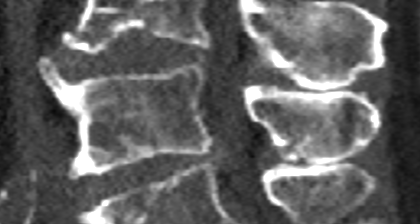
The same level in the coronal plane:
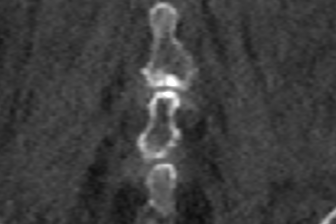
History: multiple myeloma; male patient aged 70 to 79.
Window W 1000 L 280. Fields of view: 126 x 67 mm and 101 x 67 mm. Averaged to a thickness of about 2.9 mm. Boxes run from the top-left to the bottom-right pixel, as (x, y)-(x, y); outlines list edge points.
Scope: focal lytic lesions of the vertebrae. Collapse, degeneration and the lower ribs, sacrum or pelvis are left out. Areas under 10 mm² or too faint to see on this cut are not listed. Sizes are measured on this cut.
Two enlarged CT reformats of a vertebra, sagittal then coronal, conventional reconstruction; unenhanced low-dose dual-energy scan.
Region: lumbar spine.
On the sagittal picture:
- Focal osteolytic lesion, partly visible, outline (101, 0) (133, 0) (133, 5) (126, 14) (111, 19) (109, 16) (118, 14) (120, 8) (109, 3) (101, 4).
- Focal osteolytic lesion, 20 x 10 mm, at (92, 120)-(156, 152); about 80 HU inside.
- Focal osteolytic lesion, 5 x 4 mm, at (339, 126)-(351, 143).
- Focal osteolytic lesion, 4 x 4 mm, at (349, 179)-(361, 191).
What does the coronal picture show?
Focal osteolytic lesion, 6 x 5 mm, at (150, 126)-(169, 143).
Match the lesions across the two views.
Sagittal (339, 126)-(351, 143) matches coronal (150, 126)-(169, 143); AP 4 mm, transverse 6 mm, craniocaudal 5 mm.